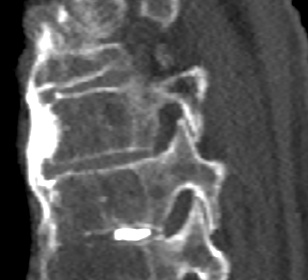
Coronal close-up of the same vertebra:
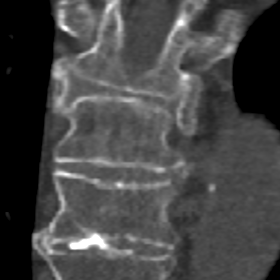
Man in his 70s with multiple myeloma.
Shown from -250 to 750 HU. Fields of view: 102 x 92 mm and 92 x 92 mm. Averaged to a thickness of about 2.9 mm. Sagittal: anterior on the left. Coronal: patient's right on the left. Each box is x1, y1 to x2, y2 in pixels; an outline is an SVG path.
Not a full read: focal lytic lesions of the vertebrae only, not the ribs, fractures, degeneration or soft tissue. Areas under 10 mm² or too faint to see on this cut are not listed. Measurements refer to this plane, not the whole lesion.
Spine CT, one level in sagittal and coronal reformats, conventional reconstruction; low-dose, no contrast.
Region: thoracic spine.
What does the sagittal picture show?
| Finding | Size | Location |
|---|---|---|
| focal osteolytic lesion | 8 x 7 mm | x1=103 y1=104 x2=125 y2=125 |
| focal osteolytic lesion | 9 x 7 mm | x1=73 y1=206 x2=99 y2=227 |
| focal osteolytic lesion | 5 x 4 mm | x1=149 y1=186 x2=164 y2=199 |
| focal osteolytic lesion | partly shown | outline M65 246L96 247L117 264H125L134 256L142 255L149 275L146 279L127 272H116L111 279L51 277L50 270L56 266L59 248Z |
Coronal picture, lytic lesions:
| Label | Size on this cut | Position |
|---|---|---|
| focal osteolytic lesion | 8 x 6 mm | x1=76 y1=113 x2=96 y2=134 |
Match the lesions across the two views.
Sagittal x1=103 y1=104 x2=125 y2=125 matches coronal x1=76 y1=113 x2=96 y2=134.